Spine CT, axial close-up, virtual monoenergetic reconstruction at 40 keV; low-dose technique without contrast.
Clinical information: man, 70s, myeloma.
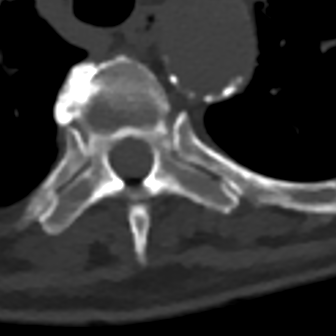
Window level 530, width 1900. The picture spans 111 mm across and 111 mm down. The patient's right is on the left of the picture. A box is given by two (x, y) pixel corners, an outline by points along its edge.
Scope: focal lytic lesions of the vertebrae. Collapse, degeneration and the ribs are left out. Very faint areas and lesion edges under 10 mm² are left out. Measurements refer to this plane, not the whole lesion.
Region: thoracic spine.
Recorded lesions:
No lytic lesion is recorded on this cut.